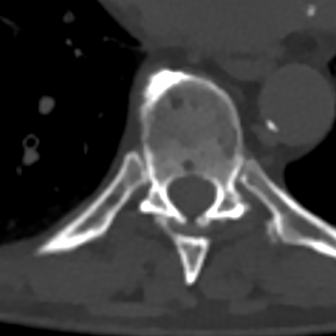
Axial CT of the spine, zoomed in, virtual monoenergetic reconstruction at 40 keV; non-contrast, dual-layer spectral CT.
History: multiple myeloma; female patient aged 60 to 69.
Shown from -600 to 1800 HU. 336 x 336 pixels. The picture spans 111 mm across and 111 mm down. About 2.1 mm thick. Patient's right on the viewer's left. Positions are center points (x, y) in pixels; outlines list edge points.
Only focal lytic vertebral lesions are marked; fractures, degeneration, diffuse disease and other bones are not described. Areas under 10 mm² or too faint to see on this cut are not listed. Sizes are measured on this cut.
The slice lies in the thoracic spine.
The slice cuts parts of T8 and T9.
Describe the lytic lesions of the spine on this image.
5 by 4 mm lytic lesion, at center (175, 101). 5 by 3 mm lytic lesion, at center (228, 149).
Summary: two lytic lesions.